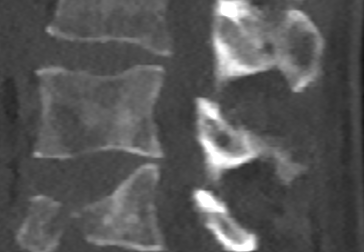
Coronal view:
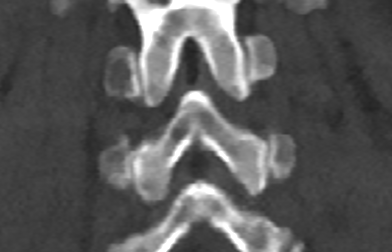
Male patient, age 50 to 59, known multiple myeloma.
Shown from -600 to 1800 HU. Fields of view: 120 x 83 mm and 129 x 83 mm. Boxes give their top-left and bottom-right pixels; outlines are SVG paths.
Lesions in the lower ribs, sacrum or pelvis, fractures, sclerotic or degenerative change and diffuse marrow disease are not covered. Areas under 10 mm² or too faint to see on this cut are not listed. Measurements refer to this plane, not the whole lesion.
Two enlarged CT reformats of a vertebra, sagittal then coronal, monoenergetic 40 keV image; unenhanced low-dose dual-energy scan.
Region: lumbar spine.
Centered on L3. Also in view: L2 and L4.
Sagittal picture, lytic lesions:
21 mm focal osteolytic lesion, at x1=104 y1=7 x2=165 y2=44.
20 mm focal osteolytic lesion, at x1=56 y1=105 x2=105 y2=152.
4 mm focal osteolytic lesion, at x1=216 y1=135 x2=229 y2=146.
16 mm focal osteolytic lesion, at x1=45 y1=207 x2=94 y2=238.
16 mm focal osteolytic lesion, in 2 parts (size of the first), outline M142 174L149 177L151 183L156 186V205L145 206L147 215L144 222H141L138 216L137 202L127 198L133 190L135 181Z and x1=142 y1=229 x2=153 y2=244.
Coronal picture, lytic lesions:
- 5 mm focal osteolytic lesion, at x1=173 y1=128 x2=185 y2=139.
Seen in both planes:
Sagittal x1=216 y1=135 x2=229 y2=146 matches coronal x1=173 y1=128 x2=185 y2=139; AP 4 mm, transverse 4 mm, craniocaudal 4 mm.